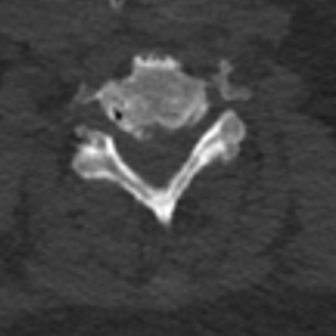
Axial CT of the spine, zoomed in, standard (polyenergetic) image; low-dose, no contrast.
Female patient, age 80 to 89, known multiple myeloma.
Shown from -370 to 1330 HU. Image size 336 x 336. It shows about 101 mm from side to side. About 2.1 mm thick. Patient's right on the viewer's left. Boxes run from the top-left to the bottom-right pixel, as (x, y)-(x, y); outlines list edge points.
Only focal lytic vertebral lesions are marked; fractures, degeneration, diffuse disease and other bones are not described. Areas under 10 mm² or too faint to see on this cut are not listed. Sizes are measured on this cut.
Cervical spine.
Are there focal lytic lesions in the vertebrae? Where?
No lytic lesion is recorded on this cut.